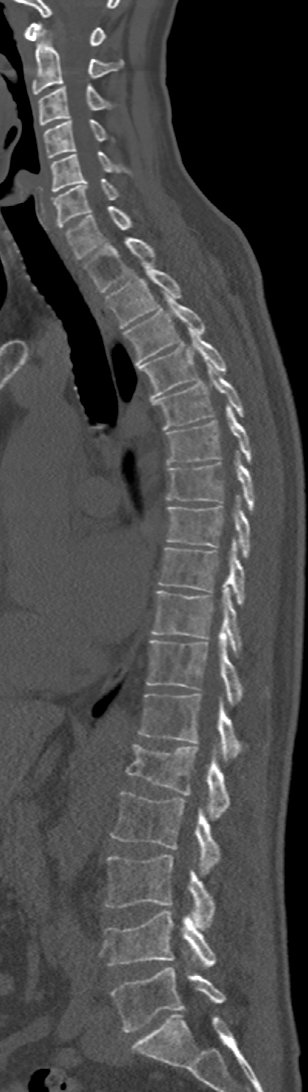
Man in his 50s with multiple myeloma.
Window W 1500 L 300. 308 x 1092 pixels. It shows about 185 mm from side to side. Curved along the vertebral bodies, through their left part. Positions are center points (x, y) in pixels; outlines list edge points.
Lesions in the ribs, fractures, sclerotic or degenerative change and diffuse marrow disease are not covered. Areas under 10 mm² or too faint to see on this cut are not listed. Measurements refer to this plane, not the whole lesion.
Sagittal reconstruction of a spine CT, conventional image; low-dose, no contrast.
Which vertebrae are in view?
The image shows C1 to L5.
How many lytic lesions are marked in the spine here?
18 focal osteolytic lesions.
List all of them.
Focal osteolytic lesion, 5 x 4 mm, at center (74, 194).
Focal osteolytic lesion, 16 x 13 mm, at center (109, 268).
Focal osteolytic lesion, 14 x 11 mm, at center (165, 378).
Focal osteolytic lesion, 13 x 6 mm, at center (179, 485).
Focal osteolytic lesion, 7 x 4 mm, at center (218, 473).
Focal osteolytic lesion, 7 x 5 mm, at center (182, 578).
Focal osteolytic lesion, 5 x 3 mm, at center (194, 579).
Focal osteolytic lesion, 10 x 7 mm, at center (181, 625).
Focal osteolytic lesion, 17 x 8 mm, seen as 2 separate areas, of which the first was measured, center (162, 668) and center (184, 656).
Focal osteolytic lesion, 6 x 3 mm, at center (179, 679).
Focal osteolytic lesion, 21 x 12 mm, outline (176, 701) (178, 701) (178, 710) (183, 714) (184, 726) (178, 732) (177, 735) (172, 735) (170, 733) (163, 732) (162, 727) (165, 723) (170, 721) (171, 712).
Focal osteolytic lesion, 16 x 12 mm, at center (151, 764).
Focal osteolytic lesion, 9 x 6 mm, at center (182, 783).
Focal osteolytic lesion, 16 x 6 mm, seen as 4 separate areas, of which the first was measured, center (148, 833), center (130, 808), center (156, 822) and center (143, 821).
Focal osteolytic lesion, 7 x 6 mm, at center (116, 866).
Focal osteolytic lesion, 7 x 5 mm, at center (165, 887).
Focal osteolytic lesion, 18 x 8 mm, at center (112, 945).
Focal osteolytic lesion, 21 x 17 mm, at center (153, 997).